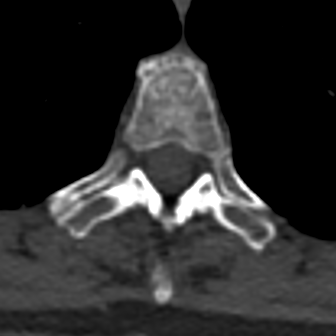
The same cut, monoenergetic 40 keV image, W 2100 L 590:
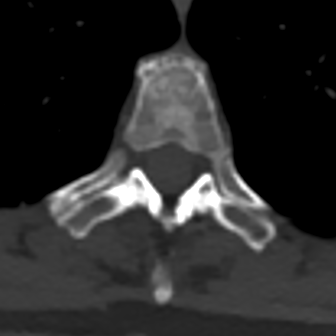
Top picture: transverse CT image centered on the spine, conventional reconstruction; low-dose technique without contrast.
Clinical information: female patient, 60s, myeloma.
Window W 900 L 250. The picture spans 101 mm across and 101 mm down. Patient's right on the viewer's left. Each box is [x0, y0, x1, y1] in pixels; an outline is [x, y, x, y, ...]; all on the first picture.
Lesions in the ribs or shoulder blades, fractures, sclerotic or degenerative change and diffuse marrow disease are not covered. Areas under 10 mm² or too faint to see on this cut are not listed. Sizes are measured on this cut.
The slice lies in the thoracic spine.
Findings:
No lytic lesion was outlined on this cut.